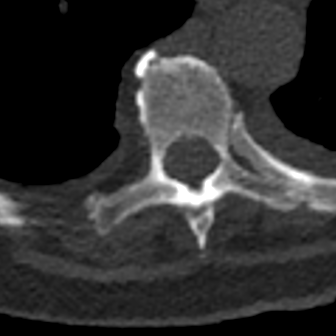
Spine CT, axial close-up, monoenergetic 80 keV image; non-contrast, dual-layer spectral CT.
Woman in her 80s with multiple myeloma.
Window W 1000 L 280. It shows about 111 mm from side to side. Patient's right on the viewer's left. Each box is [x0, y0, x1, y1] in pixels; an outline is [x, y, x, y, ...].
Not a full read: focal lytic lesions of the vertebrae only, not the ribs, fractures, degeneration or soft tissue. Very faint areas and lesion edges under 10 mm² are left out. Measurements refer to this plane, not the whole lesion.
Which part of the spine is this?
Thoracic spine.
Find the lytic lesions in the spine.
No lytic lesion is recorded on this cut.